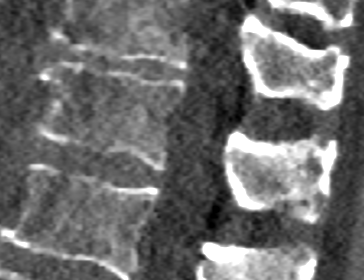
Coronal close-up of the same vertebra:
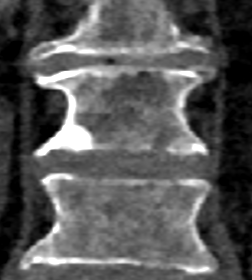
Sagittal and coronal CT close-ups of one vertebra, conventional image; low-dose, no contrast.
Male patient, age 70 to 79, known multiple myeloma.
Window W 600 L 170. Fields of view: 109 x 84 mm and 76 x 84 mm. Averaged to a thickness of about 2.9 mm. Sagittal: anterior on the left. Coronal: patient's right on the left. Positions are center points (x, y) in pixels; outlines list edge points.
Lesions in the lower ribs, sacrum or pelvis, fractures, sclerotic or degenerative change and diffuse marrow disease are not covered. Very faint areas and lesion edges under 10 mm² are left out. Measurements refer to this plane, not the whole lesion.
Thoracic and lumbar spine.
The pictures are centered on T12. Also in view: T10, T11 and L1.
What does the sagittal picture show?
Partly shown focal lytic lesion, at center (335, 7). Focal lytic lesion, 1.5 x 1.3 cm, outline (84, 72) (103, 76) (111, 85) (121, 89) (116, 97) (108, 91) (99, 94) (91, 102) (94, 114) (89, 118) (79, 112) (79, 106) (72, 95) (76, 75). 1.6 x 0.7 cm focal lytic lesion, outline (47, 191) (55, 193) (55, 208) (51, 211) (52, 222) (47, 229) (25, 235) (24, 229) (40, 212) (40, 198).
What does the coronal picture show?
2.8 x 1.4 cm focal lytic lesion, outline (140, 71) (150, 72) (163, 79) (169, 89) (165, 100) (159, 105) (140, 100) (130, 101) (129, 104) (139, 112) (140, 118) (128, 120) (118, 117) (114, 120) (112, 130) (92, 130) (87, 127) (82, 121) (82, 113) (109, 113) (111, 106) (102, 92) (112, 88) (116, 79) (127, 75) (132, 77).
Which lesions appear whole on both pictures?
Sagittal center (96, 95) matches coronal center (125, 100); AP 15 mm, transverse 26 mm, craniocaudal 18 mm.